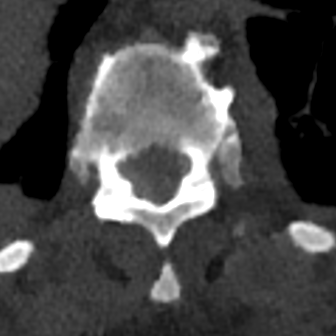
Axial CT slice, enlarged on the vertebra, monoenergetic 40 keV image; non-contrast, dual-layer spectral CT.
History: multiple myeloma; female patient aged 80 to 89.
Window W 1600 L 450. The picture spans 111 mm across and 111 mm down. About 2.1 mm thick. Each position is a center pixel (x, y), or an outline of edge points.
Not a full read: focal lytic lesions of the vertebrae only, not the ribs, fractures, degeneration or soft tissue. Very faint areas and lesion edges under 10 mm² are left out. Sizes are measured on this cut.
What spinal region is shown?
Region: thoracic spine.
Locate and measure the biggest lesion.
No lytic lesion is recorded on this cut.